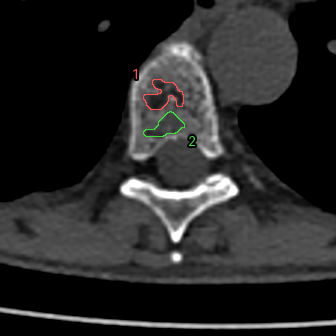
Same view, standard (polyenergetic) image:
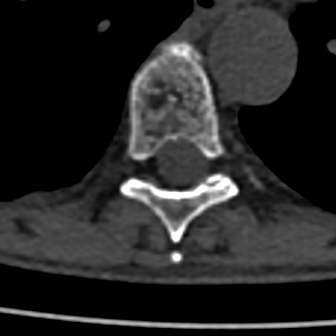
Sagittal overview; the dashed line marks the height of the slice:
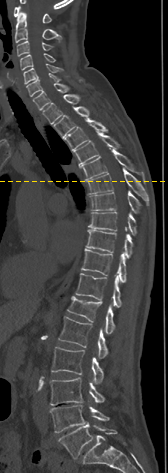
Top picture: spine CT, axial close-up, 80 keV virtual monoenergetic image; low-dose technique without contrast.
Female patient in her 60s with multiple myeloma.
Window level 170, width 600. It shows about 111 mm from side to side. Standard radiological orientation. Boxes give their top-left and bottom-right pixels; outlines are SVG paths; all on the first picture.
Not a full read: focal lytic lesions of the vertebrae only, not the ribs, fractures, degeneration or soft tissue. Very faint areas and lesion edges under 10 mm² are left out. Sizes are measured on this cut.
The slice passes through T6.
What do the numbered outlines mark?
1. Focal lytic lesion, 13 x 9 mm, outline M154 80L172 83L181 92V105H178L176 98L169 94L160 108H151L144 96L157 95L162 92L154 85Z.
2. Focal lytic lesion, 13 x 6 mm, outline M170 112L183 126L174 132H166L162 135L144 133L146 130H154Z.